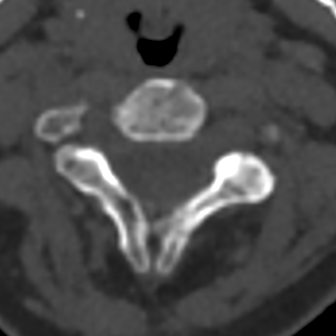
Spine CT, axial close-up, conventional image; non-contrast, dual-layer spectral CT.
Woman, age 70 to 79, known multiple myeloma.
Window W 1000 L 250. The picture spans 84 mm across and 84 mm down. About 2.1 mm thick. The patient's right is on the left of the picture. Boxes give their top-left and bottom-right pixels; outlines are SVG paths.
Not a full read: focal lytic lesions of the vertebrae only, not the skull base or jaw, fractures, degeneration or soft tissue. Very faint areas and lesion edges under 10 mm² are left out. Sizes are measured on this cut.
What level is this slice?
The slice cuts parts of C2 and C3.
The vertebra's cross-section is at x1=34 y1=79 x2=267 y2=274.
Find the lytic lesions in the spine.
No lytic lesion is recorded on this cut.